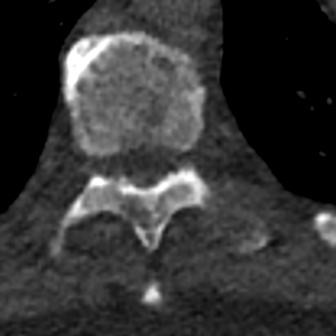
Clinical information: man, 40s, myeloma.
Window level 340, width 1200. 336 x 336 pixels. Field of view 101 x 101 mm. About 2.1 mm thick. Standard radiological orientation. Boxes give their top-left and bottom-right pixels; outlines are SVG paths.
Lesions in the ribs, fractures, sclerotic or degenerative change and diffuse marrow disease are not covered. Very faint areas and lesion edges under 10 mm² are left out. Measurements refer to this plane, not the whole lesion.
Transverse CT image centered on the spine, conventional reconstruction; low-dose technique without contrast.
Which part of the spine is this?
Thoracic spine.
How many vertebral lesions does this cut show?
Two focal osteolytic lesions.
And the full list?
- Focal osteolytic lesion, 10 mm, at x1=142 y1=94 x2=164 y2=125.
- Focal osteolytic lesion, 7 mm, at x1=153 y1=58 x2=174 y2=73.